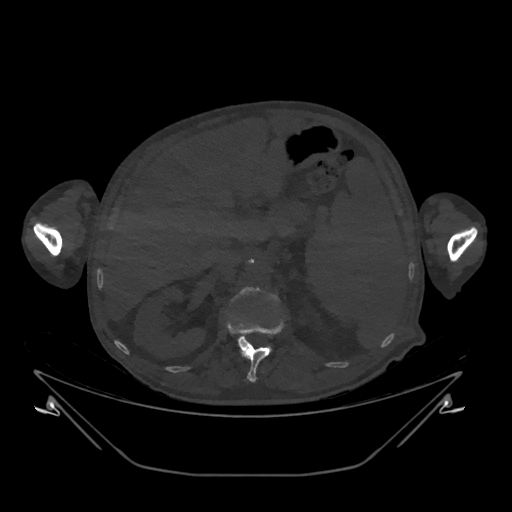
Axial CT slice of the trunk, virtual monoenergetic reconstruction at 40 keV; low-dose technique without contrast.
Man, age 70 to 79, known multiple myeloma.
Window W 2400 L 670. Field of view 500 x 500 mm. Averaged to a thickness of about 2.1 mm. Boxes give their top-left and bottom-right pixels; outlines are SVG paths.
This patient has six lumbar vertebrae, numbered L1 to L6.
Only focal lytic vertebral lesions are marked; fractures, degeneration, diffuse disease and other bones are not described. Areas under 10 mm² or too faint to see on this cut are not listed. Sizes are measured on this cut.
The slice lies in the lumbar spine.
Levels in the slice: L1 and L2.
Recorded lesions:
No focal lytic lesion is marked on this image.